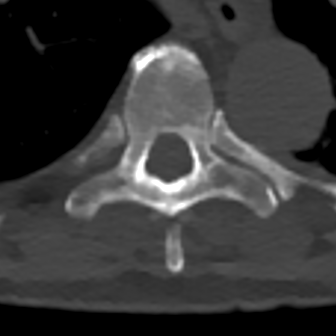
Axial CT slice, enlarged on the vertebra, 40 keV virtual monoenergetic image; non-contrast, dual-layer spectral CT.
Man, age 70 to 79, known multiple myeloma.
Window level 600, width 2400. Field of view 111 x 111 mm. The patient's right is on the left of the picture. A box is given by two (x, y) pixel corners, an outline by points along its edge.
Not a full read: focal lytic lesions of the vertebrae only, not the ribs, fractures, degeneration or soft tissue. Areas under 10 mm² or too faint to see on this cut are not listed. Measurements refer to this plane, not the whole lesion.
The slice lies in the thoracic spine.
Levels in the slice: T4 and T5.
Findings:
No lytic lesion is recorded on this cut.